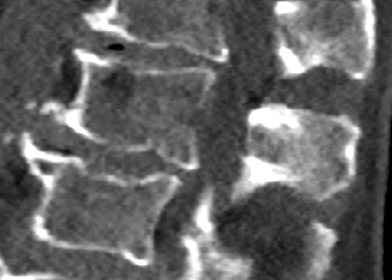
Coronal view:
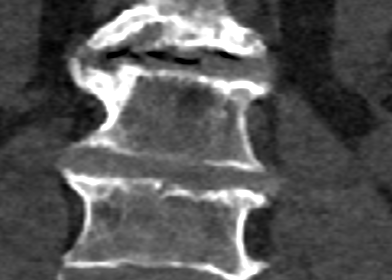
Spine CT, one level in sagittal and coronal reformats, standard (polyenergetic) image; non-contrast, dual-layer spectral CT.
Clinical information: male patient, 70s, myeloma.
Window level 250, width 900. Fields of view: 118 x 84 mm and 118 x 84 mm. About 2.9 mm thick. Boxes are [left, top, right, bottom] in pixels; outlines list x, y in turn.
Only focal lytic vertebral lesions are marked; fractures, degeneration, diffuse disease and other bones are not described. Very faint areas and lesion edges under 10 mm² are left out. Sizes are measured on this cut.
The pictures show the lumbar spine.
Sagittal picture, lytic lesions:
Lytic lesion, 14 x 10 mm, at [97, 67, 133, 112].
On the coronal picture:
Lytic lesion, 15 x 12 mm, at [170, 86, 213, 127]. Lytic lesion, 8 x 5 mm, at [94, 205, 119, 223].
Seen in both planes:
The lesion at [97, 67, 133, 112] (sagittal) is the one at [170, 86, 213, 127] (coronal): 11 mm front to back, 13 mm side to side, 14 mm tall.